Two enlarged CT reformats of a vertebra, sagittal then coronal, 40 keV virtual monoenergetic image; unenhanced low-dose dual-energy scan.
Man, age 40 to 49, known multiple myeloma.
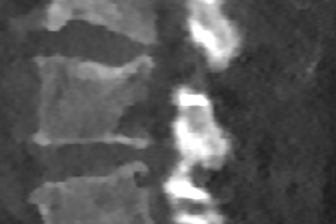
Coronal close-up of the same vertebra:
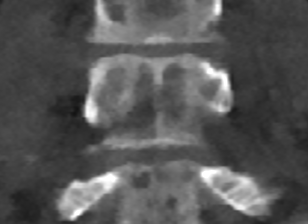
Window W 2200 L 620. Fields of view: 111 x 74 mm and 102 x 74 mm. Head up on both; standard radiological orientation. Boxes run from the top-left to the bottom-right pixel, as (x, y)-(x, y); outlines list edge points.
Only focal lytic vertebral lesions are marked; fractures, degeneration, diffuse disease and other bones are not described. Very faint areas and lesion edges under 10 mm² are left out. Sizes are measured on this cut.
Lumbar spine.
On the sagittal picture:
Lytic lesion, 11 by 4 mm, at (54, 67)-(68, 99). Lytic lesion, 12 by 7 mm, at (117, 102)-(145, 132).
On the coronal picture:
Partly visible lytic lesion, at (105, 0)-(123, 21). 6 by 4 mm lytic lesion, at (136, 74)-(153, 85). 7 by 6 mm lytic lesion, at (136, 103)-(153, 123). Lytic lesion, 8 by 6 mm, at (162, 63)-(182, 84). Lytic lesion, 5 by 4 mm, at (200, 86)-(215, 98).
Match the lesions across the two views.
Sagittal (117, 102)-(145, 132) matches coronal (136, 103)-(153, 123); AP 9 mm, transverse 6 mm, craniocaudal 10 mm.